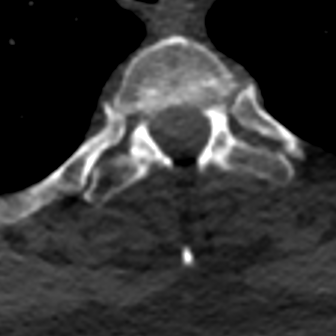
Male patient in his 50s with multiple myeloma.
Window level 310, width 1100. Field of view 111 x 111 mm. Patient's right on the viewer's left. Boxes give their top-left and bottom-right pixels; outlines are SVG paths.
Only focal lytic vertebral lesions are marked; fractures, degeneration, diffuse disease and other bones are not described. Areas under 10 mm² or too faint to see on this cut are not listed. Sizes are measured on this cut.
Axial CT slice, enlarged on the vertebra, conventional reconstruction; low-dose technique without contrast.
Thoracic spine.
Findings:
No focal lytic lesion is marked on this image.